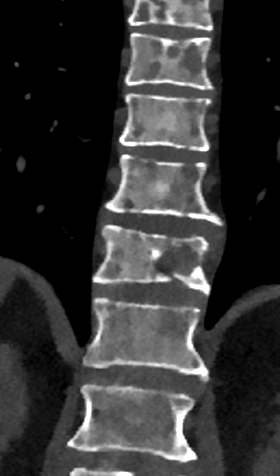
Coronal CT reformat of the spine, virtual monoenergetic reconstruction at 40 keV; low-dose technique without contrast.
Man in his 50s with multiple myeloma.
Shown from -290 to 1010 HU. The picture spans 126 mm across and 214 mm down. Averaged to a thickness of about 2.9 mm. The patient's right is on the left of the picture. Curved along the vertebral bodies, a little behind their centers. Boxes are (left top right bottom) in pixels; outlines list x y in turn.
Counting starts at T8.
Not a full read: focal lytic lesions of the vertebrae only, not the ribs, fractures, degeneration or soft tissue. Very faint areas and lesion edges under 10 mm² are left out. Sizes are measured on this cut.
Levels shown: T8 to L3.
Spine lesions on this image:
| Finding | Size | Location |
|---|---|---|
| lytic lesion | 10 mm | in 2 parts (size of the first), (137 2 148 21) and (152 0 166 19) |
| lytic lesion | 18 mm | in 3 parts (size of the first), outline (179 42 183 44 177 46 179 49 185 49 190 46 197 47 203 63 197 74 192 73 179 64 179 62 182 61 180 52 172 57 167 53 167 50 170 47), (143 61 160 77) and (152 41 161 55) |
| lytic lesion | 7 mm | (134 124 142 137) |
| lytic lesion | 8 mm | in 2 parts (size of the first), (191 118 197 134) and (185 103 195 111) |
| lytic lesion | 5 mm | (124 199 132 208) |
| lytic lesion | 10 mm | (137 164 157 178) |
| lytic lesion | 9 mm | (181 165 199 181) |
| lytic lesion | 7 mm | in 2 parts (size of the first), (107 264 120 276) and (113 247 123 255) |
| lytic lesion | 21 mm | (152 242 197 275) |
| lytic lesion | 19 mm | (90 392 129 419) |